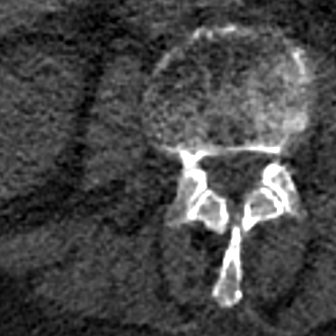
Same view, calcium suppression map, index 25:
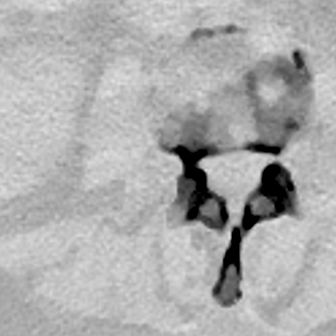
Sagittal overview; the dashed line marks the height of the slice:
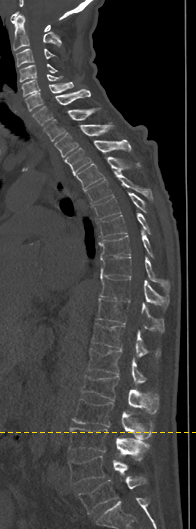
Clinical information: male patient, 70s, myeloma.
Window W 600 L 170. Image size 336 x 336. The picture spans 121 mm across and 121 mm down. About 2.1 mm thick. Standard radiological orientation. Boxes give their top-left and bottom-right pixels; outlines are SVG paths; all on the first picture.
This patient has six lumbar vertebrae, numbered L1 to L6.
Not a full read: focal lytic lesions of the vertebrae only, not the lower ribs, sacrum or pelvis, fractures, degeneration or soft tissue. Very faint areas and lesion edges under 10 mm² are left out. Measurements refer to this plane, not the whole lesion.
First image: axial CT slice, enlarged on the vertebra, conventional image; low-dose, no contrast.
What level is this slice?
The slice cuts parts of L3 and L4.
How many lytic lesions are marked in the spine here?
One focal osteolytic lesion.
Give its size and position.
Focal osteolytic lesion, 42 x 20 mm, seen as 3 separate areas, of which the first was measured, outline M203 39L209 42L224 39L232 44L259 40L260 50L271 56L267 59L259 55L247 60L249 67L239 75L241 83L238 86L231 83L226 74L222 83L213 89L212 75L202 64L204 56L199 53L196 62L200 89L194 95L180 92L162 95L164 72L169 64L184 60L185 54L189 50L195 51Z, outline M227 115L241 121L244 127L247 136L239 144L234 142V138L229 132Z and outline M216 115L222 116V124L218 134L222 138L220 144L212 140L207 134L210 121Z.